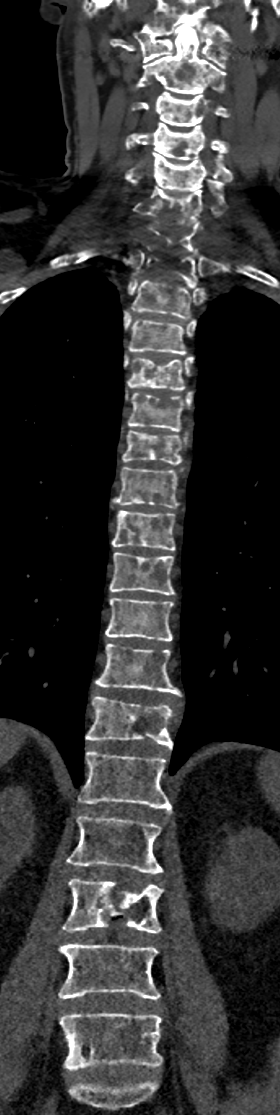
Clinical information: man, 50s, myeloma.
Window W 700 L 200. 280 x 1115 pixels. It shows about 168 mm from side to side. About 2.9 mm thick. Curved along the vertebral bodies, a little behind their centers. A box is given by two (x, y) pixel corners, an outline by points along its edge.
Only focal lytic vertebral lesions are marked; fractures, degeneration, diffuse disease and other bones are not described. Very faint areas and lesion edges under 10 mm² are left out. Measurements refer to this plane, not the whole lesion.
Coronal CT reformat of the spine, conventional image; low-dose, no contrast.
Levels shown: C1 to L5.
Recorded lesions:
- 9 x 4 mm osteolytic lesion, at (165, 75)-(174, 86).
- 13 x 11 mm osteolytic lesion, at (175, 63)-(194, 83).
- 10 x 5 mm osteolytic lesion, at (195, 101)-(205, 116).
- 10 x 7 mm osteolytic lesion, at (173, 142)-(187, 155).
- 70 x 49 mm osteolytic lesion, in 4 parts (size of the first), outline (163, 199) (169, 202) (169, 208) (180, 207) (183, 217) (176, 221) (179, 226) (186, 219) (192, 224) (191, 231) (179, 240) (191, 253) (181, 259) (182, 263) (190, 263) (191, 272) (190, 276) (177, 273) (186, 285) (175, 286) (176, 310) (170, 314) (164, 310) (169, 300) (164, 289) (171, 287) (168, 284) (148, 278) (138, 284) (144, 253) (136, 249) (135, 254) (120, 257) (106, 244) (140, 224) (149, 224) (152, 221) (146, 217) (154, 216) (162, 208), outline (126, 267) (133, 268) (133, 271) (130, 274) (129, 278) (118, 279) (119, 283) (124, 285) (121, 287) (115, 287) (108, 278) (108, 276) (101, 272) (101, 270) (110, 269) (121, 273) (129, 269), (187, 197)-(197, 211) and (144, 294)-(155, 303).
- 11 x 7 mm osteolytic lesion, in 3 parts (size of the first), (166, 370)-(178, 384), (144, 368)-(156, 378) and (133, 361)-(143, 372).
- 17 x 6 mm osteolytic lesion, in 2 parts (size of the first), (149, 398)-(177, 408) and (137, 394)-(145, 401).
- 10 x 4 mm osteolytic lesion, at (131, 451)-(146, 457).
- 20 x 9 mm osteolytic lesion, at (148, 442)-(175, 460).
- 22 x 8 mm osteolytic lesion, in 2 parts (size of the first), (137, 490)-(170, 504) and (166, 475)-(171, 483).
- 19 x 7 mm osteolytic lesion, in 2 parts (size of the first), (126, 515)-(140, 543) and (119, 529)-(129, 543).
- 8 x 6 mm osteolytic lesion, in 2 parts (size of the first), (151, 518)-(160, 530) and (162, 517)-(169, 527).
- 18 x 11 mm osteolytic lesion, in 3 parts (size of the first), outline (149, 560) (152, 560) (148, 562) (151, 565) (159, 562) (163, 563) (166, 573) (168, 575) (164, 582) (158, 582) (155, 578) (150, 575) (153, 572) (153, 568) (151, 566) (147, 570) (143, 570) (141, 568) (141, 565), (128, 574)-(135, 584) and (128, 558)-(136, 567).
- 5 x 3 mm osteolytic lesion, at (116, 624)-(122, 629).
- 15 x 5 mm osteolytic lesion, at (153, 605)-(164, 628).
- 6 x 4 mm osteolytic lesion, at (109, 677)-(115, 683).
- 11 x 6 mm osteolytic lesion, at (118, 651)-(132, 661).
- 16 x 10 mm osteolytic lesion, at (144, 651)-(165, 672).
- 7 x 5 mm osteolytic lesion, in 2 parts (size of the first), (96, 726)-(106, 735) and (101, 713)-(107, 719).
- 4 x 3 mm osteolytic lesion, at (115, 703)-(120, 708).
- 21 x 13 mm osteolytic lesion, at (130, 712)-(163, 734).
- 19 x 12 mm osteolytic lesion, outline (85, 822) (93, 823) (87, 829) (88, 830) (91, 829) (92, 831) (96, 832) (112, 834) (107, 841) (86, 841) (86, 830) (83, 828) (83, 823).
- 7 x 4 mm osteolytic lesion, at (78, 897)-(84, 908).
- 30 x 15 mm osteolytic lesion, in 2 parts (size of the first), outline (143, 897) (146, 897) (146, 900) (150, 904) (148, 911) (149, 913) (145, 914) (148, 920) (143, 918) (137, 923) (135, 920) (128, 919) (124, 925) (109, 925) (109, 923) (101, 915) (104, 911) (108, 911) (110, 916) (123, 915) (124, 913) (122, 911) (117, 911) (116, 906) (124, 910) (133, 903) (138, 903) and (109, 890)-(119, 903).
- 8 x 6 mm osteolytic lesion, at (81, 1045)-(90, 1057).